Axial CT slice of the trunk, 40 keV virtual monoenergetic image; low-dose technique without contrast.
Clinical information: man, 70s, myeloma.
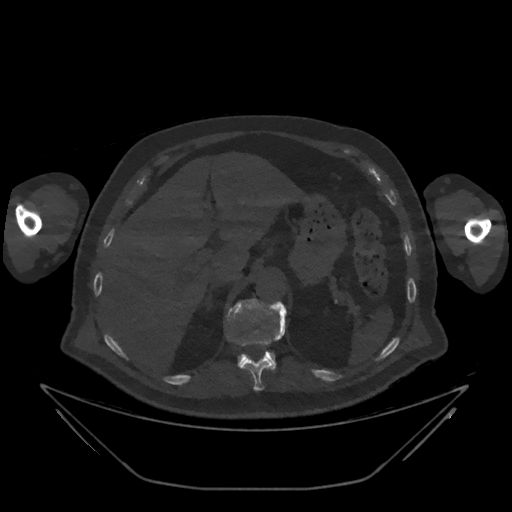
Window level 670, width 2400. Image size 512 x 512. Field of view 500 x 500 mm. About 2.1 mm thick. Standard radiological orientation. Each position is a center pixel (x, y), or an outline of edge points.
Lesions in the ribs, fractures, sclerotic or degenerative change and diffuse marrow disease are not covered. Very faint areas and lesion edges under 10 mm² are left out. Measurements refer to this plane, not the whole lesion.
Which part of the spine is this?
Thoracic spine.
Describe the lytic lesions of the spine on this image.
No lytic lesion was outlined on this cut.